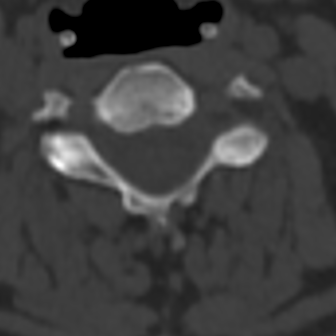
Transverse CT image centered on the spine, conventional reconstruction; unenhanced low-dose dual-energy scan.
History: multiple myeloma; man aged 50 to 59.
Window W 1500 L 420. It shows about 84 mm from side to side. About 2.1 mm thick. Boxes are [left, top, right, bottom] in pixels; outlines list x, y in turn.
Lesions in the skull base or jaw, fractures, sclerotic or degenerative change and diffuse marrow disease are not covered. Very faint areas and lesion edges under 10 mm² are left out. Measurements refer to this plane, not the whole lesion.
Cervical spine.
The vertebra's cross-section is at [33, 62, 266, 225].
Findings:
No lytic lesion is recorded on this cut.